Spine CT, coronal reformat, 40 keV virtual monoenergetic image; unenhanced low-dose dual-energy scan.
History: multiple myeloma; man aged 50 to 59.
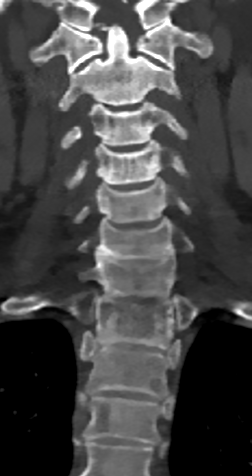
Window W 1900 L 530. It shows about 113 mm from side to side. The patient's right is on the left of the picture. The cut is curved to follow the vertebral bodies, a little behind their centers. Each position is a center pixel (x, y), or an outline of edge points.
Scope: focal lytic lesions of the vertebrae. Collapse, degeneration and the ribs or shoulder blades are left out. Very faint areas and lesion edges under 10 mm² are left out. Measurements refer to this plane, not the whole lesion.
The image shows C1 to T4.
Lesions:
7 mm lytic lesion, at center (96, 119). Lytic lesion, 6 mm, at center (147, 116). Lytic lesion, 6 mm, at center (103, 416).
Summary: three lytic lesions.